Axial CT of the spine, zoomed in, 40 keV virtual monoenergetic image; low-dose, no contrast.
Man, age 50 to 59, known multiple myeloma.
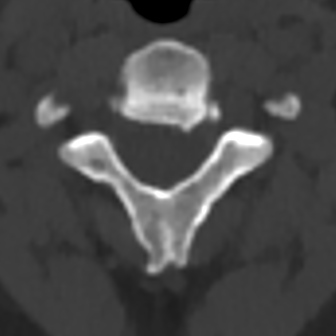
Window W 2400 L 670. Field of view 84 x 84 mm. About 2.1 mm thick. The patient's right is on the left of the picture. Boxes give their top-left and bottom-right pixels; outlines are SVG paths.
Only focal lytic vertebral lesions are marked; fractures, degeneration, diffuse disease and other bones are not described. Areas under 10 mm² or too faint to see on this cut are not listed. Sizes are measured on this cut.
Level: C2.
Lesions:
No lytic lesion is recorded on this cut.